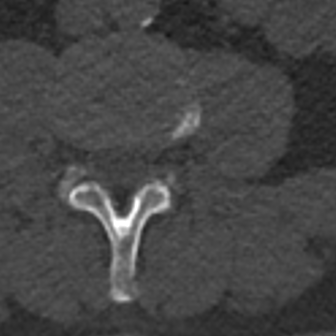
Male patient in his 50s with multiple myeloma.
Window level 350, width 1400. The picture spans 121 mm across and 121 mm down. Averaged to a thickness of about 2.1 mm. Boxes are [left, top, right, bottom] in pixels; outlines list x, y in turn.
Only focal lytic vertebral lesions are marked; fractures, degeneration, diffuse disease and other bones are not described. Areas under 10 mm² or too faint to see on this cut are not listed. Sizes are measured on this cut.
Axial CT of the spine, zoomed in, conventional reconstruction; unenhanced low-dose dual-energy scan.
Lumbar spine.
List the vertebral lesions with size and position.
No lytic lesion was outlined on this cut.